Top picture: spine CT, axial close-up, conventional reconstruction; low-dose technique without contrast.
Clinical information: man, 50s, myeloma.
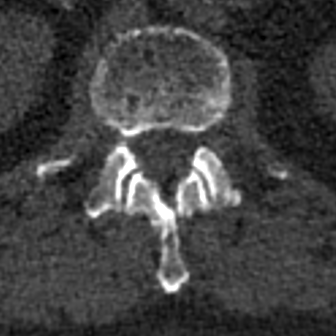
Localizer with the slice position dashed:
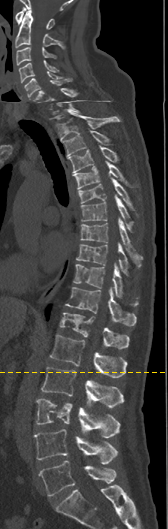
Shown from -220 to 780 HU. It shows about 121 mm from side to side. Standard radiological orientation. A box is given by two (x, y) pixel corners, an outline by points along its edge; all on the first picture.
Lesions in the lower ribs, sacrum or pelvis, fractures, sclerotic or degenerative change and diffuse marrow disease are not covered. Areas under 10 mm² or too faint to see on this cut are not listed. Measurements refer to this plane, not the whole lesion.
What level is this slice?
The slice cuts parts of L1 and L2.
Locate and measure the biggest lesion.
6 x 4 mm focal lytic lesion, at (143, 50)-(153, 66).
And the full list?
- 5 x 4 mm focal lytic lesion, at (127, 96)-(138, 107).
- 6 x 4 mm focal lytic lesion, at (143, 50)-(153, 66).